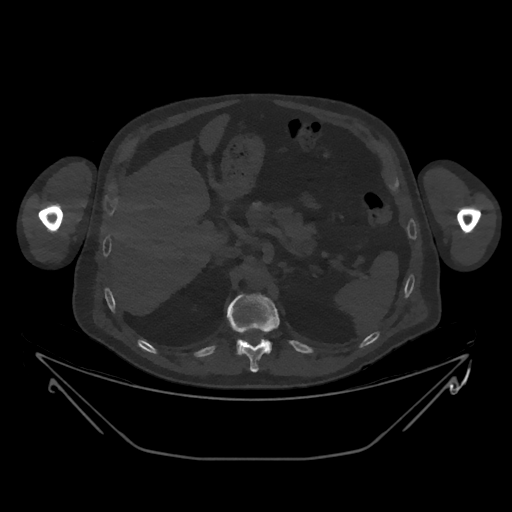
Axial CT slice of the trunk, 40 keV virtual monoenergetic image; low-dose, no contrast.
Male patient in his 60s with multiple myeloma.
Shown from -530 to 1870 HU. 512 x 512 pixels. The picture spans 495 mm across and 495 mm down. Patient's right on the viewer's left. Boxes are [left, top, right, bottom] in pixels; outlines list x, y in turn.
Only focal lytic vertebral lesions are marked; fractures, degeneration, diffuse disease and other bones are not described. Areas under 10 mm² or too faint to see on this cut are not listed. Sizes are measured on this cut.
The slice lies in the thoracic and lumbar spine.
Vertebra: [240, 295, 279, 371].
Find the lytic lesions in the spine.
No lytic lesion is recorded on this cut.